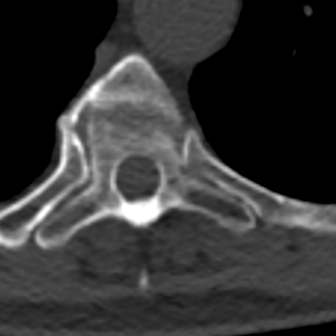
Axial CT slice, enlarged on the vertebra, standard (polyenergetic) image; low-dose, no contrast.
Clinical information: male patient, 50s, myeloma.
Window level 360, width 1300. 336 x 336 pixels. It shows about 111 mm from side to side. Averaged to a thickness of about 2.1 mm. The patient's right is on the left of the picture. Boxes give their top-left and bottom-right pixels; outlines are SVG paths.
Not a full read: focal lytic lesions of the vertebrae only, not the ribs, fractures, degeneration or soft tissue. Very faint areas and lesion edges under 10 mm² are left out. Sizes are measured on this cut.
Thoracic spine.
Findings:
No lytic lesion is recorded on this cut.